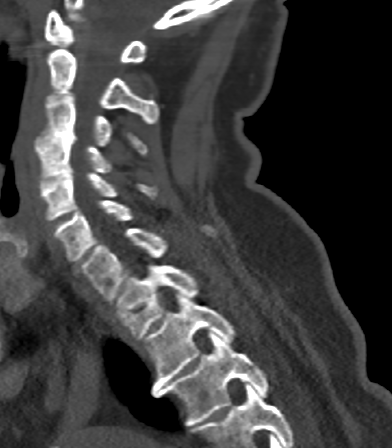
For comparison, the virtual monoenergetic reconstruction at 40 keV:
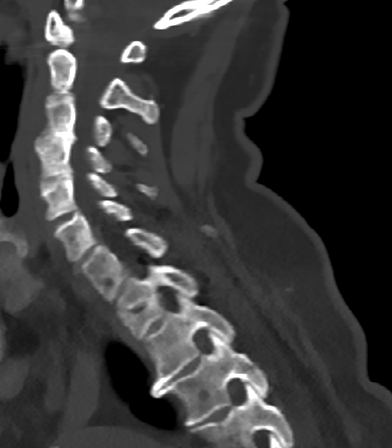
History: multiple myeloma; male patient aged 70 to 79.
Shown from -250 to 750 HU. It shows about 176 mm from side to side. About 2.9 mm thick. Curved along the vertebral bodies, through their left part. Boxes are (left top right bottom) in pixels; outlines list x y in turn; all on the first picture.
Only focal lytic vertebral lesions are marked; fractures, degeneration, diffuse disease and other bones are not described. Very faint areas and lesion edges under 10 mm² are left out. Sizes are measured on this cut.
First image: sagittal reconstruction of a spine CT, conventional image; unenhanced low-dose dual-energy scan.
The image shows C1 to T4.
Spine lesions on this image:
Focal lytic lesion, 5 x 4 mm, at (199 390 208 399).
Summary: one focal lytic lesion.